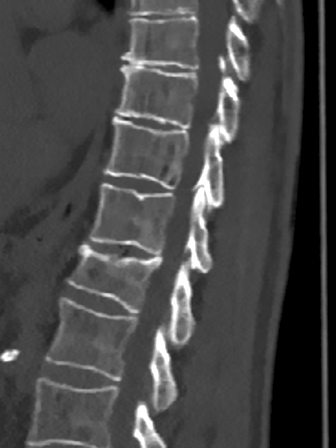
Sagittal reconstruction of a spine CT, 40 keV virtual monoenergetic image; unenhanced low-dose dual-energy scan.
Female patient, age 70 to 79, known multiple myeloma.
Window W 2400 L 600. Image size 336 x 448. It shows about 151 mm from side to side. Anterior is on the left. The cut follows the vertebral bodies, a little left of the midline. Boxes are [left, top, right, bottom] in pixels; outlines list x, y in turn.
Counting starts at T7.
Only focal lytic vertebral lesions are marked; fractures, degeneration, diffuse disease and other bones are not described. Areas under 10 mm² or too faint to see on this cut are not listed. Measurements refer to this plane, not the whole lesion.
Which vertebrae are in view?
Levels shown: T7 to L2.
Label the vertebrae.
T7: [131, 0, 258, 20]; T8: [123, 17, 249, 78]; T9: [116, 60, 240, 141]; T10: [104, 118, 223, 208]; T11: [90, 184, 210, 272]; T12: [69, 245, 192, 345]; L1: [47, 299, 177, 409]; L2: [28, 379, 165, 447]
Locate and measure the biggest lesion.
Focal osteolytic lesion, 11 x 3 mm, at [145, 32, 152, 55].
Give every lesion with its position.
- Focal osteolytic lesion, 11 x 3 mm, at [145, 32, 152, 55].
- Focal osteolytic lesion, 8 x 3 mm, at [160, 163, 168, 178].
- Focal osteolytic lesion, 5 x 3 mm, at [167, 142, 174, 153].
- Focal osteolytic lesion, 5 x 4 mm, at [89, 268, 97, 279].
- Focal osteolytic lesion, 6 x 3 mm, at [59, 408, 66, 419].
- Focal osteolytic lesion, 7 x 6 mm, at [76, 427, 89, 440].